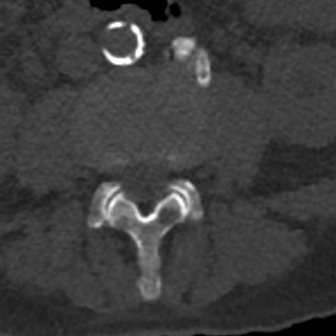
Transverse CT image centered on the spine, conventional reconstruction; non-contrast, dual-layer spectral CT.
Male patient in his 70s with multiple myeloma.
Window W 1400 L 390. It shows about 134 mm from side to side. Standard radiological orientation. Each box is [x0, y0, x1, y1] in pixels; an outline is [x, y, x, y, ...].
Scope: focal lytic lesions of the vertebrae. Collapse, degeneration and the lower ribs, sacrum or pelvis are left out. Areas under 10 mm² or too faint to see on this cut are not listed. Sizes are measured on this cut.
The slice lies in the lumbar spine.
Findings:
0.5 x 0.4 cm focal lytic lesion, at [162, 212, 174, 222].
Summary: one focal lytic lesion.